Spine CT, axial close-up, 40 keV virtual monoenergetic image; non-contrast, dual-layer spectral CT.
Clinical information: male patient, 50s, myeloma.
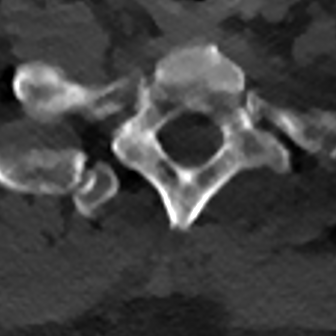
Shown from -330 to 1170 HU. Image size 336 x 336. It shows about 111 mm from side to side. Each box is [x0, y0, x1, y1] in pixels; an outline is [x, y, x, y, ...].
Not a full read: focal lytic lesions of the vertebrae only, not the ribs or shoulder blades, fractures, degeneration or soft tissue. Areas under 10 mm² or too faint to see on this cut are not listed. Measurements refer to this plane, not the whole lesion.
Cervical and thoracic spine.
Levels in the slice: C7, T1 and T2.
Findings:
7 mm osteolytic lesion, at [156, 99, 175, 113].
6 mm osteolytic lesion, at [215, 99, 231, 115].